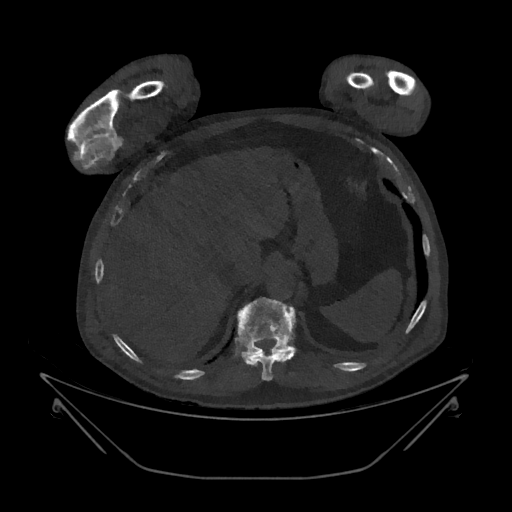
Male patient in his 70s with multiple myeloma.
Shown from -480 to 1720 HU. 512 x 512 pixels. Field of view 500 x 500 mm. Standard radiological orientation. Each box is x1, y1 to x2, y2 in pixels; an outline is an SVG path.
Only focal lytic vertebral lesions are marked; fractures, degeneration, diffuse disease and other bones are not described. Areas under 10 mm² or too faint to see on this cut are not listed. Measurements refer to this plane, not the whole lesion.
CT, axial slice, full field of view, 40 keV virtual monoenergetic image; low-dose technique without contrast.
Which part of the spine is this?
The slice lies in the thoracic spine.
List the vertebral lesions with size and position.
No focal lytic lesion is marked on this image.